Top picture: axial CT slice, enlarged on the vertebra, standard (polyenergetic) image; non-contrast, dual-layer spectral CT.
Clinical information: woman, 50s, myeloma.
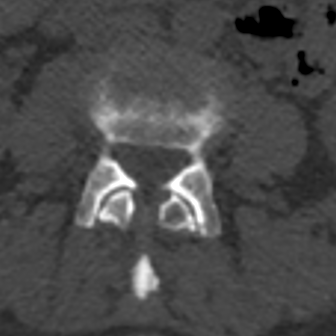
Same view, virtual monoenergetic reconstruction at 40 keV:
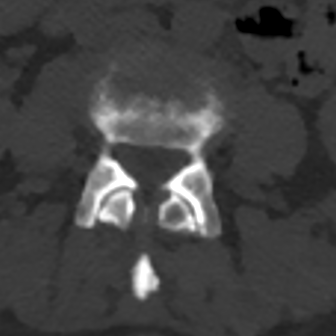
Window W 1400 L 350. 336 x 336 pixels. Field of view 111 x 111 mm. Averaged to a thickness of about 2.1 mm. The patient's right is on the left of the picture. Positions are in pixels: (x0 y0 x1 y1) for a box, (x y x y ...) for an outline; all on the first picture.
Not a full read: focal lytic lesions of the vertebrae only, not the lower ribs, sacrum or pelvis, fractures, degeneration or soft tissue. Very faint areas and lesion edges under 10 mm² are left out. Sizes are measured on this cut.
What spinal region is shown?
Region: lumbar spine.
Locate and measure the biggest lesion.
No lytic lesion is recorded on this cut.